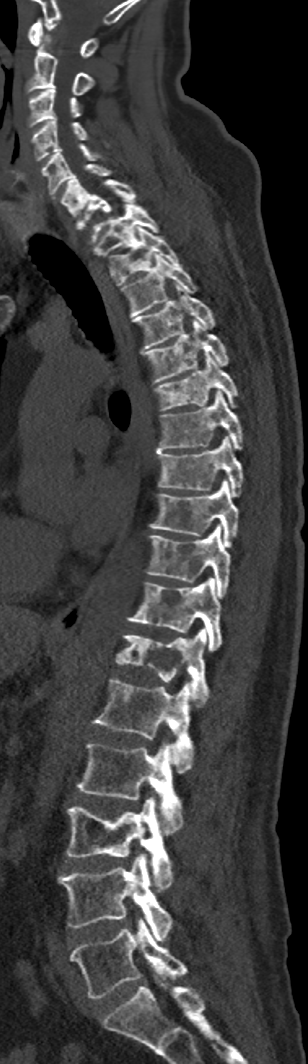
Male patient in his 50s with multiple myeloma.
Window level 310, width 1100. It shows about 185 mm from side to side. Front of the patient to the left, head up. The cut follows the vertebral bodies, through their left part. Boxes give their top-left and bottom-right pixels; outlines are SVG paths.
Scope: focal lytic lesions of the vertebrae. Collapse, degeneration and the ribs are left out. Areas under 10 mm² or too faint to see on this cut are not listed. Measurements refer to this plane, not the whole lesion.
Sagittal CT reformat of the spine, standard (polyenergetic) image; non-contrast, dual-layer spectral CT.
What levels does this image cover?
Vertebrae in view: C1 to L5.
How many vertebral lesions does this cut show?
17 lytic lesions.
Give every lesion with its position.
Lytic lesion, 8 mm, at x1=49 y1=59 x2=53 y2=72.
Lytic lesion, 6 mm, at x1=48 y1=164 x2=55 y2=173.
Lytic lesion, 9 mm, seen as 3 separate areas, of which the first was measured, x1=103 y1=238 x2=117 y2=248, x1=131 y1=249 x2=143 y2=260 and x1=118 y1=249 x2=128 y2=252.
Lytic lesion, 11 mm, at x1=114 y1=261 x2=129 y2=274.
Lytic lesion, 7 mm, at x1=135 y1=293 x2=144 y2=301.
Lytic lesion, 17 mm, at x1=150 y1=320 x2=177 y2=337.
Lytic lesion, 5 mm, at x1=172 y1=309 x2=176 y2=316.
Lytic lesion, 6 mm, at x1=184 y1=343 x2=190 y2=353.
Lytic lesion, 20 mm, at x1=162 y1=500 x2=191 y2=530.
Lytic lesion, 22 mm, seen as 2 separate areas, of which the first was measured, outline M186 542H190L194 545L193 550L188 555V557L191 558L194 556H199L201 560V566L197 573L191 577H188L187 575L189 571V564L187 561H180L179 558L181 554L177 549L178 545Z and x1=165 y1=543 x2=170 y2=559.
Lytic lesion, 13 mm, at x1=161 y1=590 x2=180 y2=607.
Lytic lesion, 6 mm, at x1=162 y1=613 x2=170 y2=619.
Lytic lesion, 5 mm, at x1=132 y1=651 x2=136 y2=658.
Lytic lesion, 23 mm, at x1=144 y1=648 x2=180 y2=670.
Lytic lesion, 16 mm, at x1=128 y1=692 x2=153 y2=709.
Lytic lesion, 26 mm, at x1=86 y1=819 x2=128 y2=846.
Lytic lesion, 20 mm, at x1=76 y1=881 x2=96 y2=911.